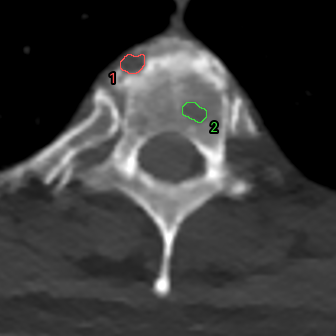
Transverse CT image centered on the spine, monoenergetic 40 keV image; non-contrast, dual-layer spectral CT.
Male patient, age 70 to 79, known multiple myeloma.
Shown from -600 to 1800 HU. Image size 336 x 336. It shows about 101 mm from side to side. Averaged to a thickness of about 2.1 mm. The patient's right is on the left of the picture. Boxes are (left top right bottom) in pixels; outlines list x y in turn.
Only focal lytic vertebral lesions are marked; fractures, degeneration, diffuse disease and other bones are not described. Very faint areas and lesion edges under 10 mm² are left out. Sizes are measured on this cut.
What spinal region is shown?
Region: thoracic spine.
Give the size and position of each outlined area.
1. 8 x 5 mm focal osteolytic lesion, outline (128 55 143 56 143 64 135 72 129 72 121 67 121 62).
2. 7 x 4 mm focal osteolytic lesion, at (183 103 205 121).